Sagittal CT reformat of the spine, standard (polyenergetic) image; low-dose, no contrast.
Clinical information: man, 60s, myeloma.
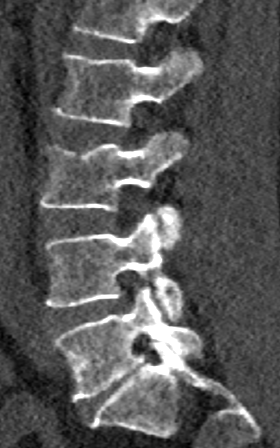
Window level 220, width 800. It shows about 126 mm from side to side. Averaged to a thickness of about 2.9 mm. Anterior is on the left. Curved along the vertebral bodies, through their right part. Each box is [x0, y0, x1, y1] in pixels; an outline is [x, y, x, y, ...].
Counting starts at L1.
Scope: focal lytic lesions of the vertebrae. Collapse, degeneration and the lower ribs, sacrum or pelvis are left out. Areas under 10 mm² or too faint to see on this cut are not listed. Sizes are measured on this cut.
Levels shown: L1 to L5.
Spine lesions on this image:
Focal osteolytic lesion, partly visible, at [84, 0, 104, 22].
Focal osteolytic lesion, partly visible, at [114, 0, 131, 12].
Focal osteolytic lesion, 20 mm, at [97, 72, 141, 98].
Focal osteolytic lesion, 10 mm, seen as 2 separate areas, of which the first was measured, [90, 192, 110, 202] and [73, 188, 81, 199].
Focal osteolytic lesion, 8 mm, at [114, 251, 130, 260].